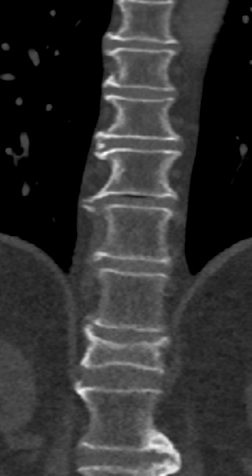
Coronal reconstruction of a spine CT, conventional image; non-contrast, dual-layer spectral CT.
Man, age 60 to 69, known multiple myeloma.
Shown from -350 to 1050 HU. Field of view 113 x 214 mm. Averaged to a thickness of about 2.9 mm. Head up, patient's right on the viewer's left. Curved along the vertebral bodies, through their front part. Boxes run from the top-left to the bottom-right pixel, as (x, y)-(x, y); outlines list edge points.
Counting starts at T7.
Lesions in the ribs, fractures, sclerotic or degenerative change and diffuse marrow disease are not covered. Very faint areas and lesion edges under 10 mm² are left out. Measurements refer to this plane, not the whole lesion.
The image shows T7 to L3.
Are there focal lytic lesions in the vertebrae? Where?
- 0.6 x 0.4 cm focal osteolytic lesion, at (147, 9)-(156, 18).
- 1.8 x 1.5 cm focal osteolytic lesion, at (124, 153)-(157, 187).
- 0.8 x 0.6 cm focal osteolytic lesion, at (143, 233)-(156, 247).